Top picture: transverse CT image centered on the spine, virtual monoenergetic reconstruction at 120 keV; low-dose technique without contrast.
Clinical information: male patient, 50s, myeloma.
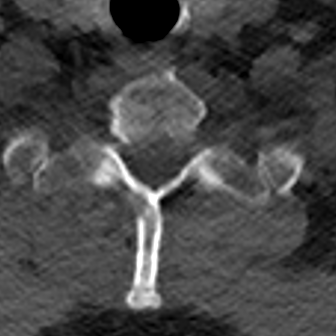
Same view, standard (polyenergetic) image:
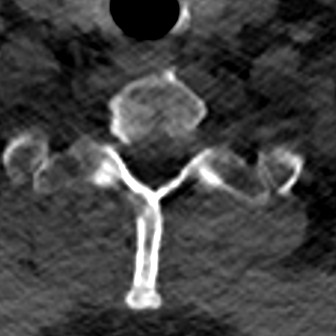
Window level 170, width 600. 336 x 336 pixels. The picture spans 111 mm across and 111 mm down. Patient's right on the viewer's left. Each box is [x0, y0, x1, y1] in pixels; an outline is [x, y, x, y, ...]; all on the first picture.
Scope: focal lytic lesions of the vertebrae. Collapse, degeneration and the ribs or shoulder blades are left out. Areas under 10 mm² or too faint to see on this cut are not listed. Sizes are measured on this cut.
The slice lies in the cervical and thoracic spine.
Recorded lesions:
No focal lytic lesion is marked on this image.